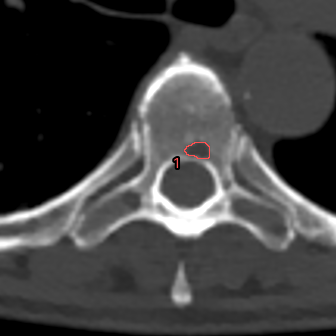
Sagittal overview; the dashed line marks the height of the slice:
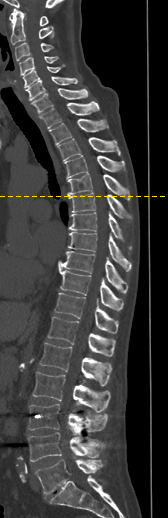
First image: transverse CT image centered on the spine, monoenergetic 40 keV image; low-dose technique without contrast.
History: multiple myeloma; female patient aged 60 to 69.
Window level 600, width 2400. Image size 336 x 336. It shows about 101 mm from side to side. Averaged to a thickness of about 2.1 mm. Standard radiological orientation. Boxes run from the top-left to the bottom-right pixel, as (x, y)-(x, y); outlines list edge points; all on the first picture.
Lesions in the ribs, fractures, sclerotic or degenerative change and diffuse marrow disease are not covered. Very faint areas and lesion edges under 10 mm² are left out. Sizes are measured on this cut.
The slice cuts parts of T5 and T6.
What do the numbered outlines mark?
1. 7 by 4 mm lytic lesion, at (185, 143)-(208, 157).